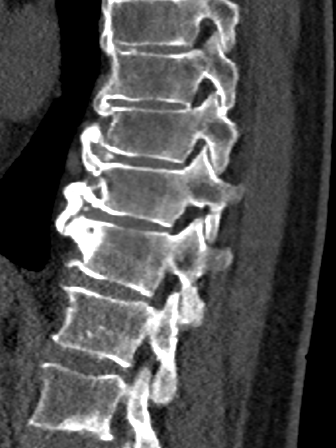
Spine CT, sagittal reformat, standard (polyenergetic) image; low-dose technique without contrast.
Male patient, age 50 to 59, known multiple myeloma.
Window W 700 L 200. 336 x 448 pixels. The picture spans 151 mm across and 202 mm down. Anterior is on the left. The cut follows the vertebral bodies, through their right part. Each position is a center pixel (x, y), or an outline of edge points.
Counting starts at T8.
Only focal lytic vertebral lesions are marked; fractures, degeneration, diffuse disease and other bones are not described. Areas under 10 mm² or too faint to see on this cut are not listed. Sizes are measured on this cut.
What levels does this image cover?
Vertebrae in view: T8 to L2.
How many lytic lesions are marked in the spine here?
Four focal osteolytic lesions.
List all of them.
1.9 x 1.5 cm focal osteolytic lesion, at center (129, 20).
0.4 x 0.3 cm focal osteolytic lesion, at center (126, 119).
0.4 x 0.3 cm focal osteolytic lesion, at center (213, 127).
0.7 x 0.5 cm focal osteolytic lesion, at center (184, 261).